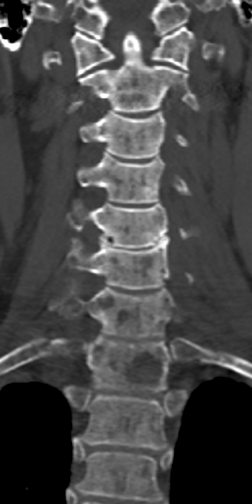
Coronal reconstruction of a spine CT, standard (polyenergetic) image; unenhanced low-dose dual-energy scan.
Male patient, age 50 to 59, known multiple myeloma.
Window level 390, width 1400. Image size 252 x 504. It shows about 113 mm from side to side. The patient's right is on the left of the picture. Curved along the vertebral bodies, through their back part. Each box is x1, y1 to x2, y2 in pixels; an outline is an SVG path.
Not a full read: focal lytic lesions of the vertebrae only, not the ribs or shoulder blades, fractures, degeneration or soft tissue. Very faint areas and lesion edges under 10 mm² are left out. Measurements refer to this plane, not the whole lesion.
Levels shown: C1 to T3.
Recorded lesions:
| Label | Size on this cut | Position |
|---|---|---|
| lytic lesion | 5 by 4 mm | x1=72 y1=216 x2=81 y2=224 |
| lytic lesion | 5 by 4 mm | x1=142 y1=257 x2=151 y2=265 |
| lytic lesion | 7 by 4 mm | x1=101 y1=298 x2=114 y2=307 |
| lytic lesion | 17 by 14 mm | outline M146 351L159 359V368L161 370L155 377L154 382L146 384L133 382L127 378V365L139 354Z |